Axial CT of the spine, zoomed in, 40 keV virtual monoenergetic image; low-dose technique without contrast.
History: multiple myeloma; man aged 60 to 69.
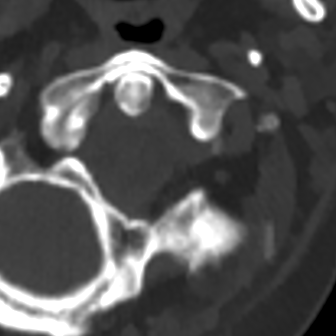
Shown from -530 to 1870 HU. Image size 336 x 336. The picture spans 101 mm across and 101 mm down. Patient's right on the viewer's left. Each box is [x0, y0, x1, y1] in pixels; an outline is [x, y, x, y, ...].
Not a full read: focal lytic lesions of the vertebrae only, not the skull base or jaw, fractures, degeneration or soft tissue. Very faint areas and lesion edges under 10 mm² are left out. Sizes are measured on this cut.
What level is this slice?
The slice cuts parts of C1 and C2.
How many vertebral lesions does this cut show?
No focal lytic lesion is marked on this image.